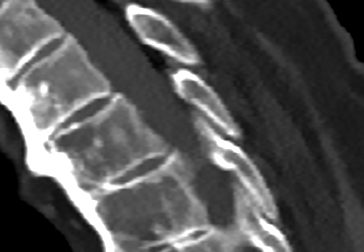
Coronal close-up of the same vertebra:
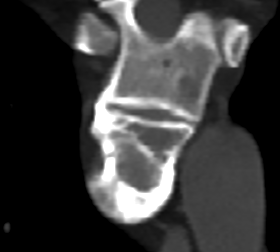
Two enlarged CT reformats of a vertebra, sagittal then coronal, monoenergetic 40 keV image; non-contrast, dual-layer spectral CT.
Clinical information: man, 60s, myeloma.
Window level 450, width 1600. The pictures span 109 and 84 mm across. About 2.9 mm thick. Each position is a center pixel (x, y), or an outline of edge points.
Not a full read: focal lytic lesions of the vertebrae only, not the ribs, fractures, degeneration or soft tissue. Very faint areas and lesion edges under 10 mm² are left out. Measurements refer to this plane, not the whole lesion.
Region: thoracic spine.
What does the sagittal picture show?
11 x 8 mm focal lytic lesion, at center (75, 140).
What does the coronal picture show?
- 12 x 6 mm focal lytic lesion, at center (188, 83).
- 16 x 8 mm focal lytic lesion, outline (134, 124) (176, 131) (182, 136) (174, 139) (168, 148) (157, 153) (141, 140) (138, 132) (130, 128).
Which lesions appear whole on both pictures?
Sagittal center (75, 140) matches coronal center (156, 138); AP 10 mm, transverse 16 mm, craniocaudal 9 mm.